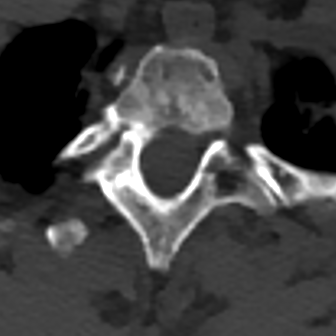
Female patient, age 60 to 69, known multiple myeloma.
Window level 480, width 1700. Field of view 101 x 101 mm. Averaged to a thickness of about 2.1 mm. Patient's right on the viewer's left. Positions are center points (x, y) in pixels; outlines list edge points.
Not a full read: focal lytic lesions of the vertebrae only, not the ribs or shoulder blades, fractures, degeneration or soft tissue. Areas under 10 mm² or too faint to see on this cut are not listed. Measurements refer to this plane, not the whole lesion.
Transverse CT image centered on the spine, 40 keV virtual monoenergetic image; non-contrast, dual-layer spectral CT.
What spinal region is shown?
Region: thoracic spine.
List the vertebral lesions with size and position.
8 by 6 mm lytic lesion, at center (229, 181).